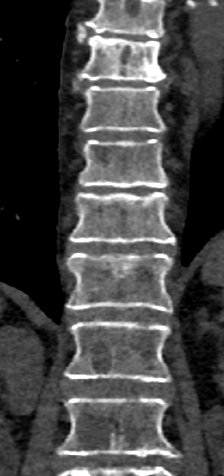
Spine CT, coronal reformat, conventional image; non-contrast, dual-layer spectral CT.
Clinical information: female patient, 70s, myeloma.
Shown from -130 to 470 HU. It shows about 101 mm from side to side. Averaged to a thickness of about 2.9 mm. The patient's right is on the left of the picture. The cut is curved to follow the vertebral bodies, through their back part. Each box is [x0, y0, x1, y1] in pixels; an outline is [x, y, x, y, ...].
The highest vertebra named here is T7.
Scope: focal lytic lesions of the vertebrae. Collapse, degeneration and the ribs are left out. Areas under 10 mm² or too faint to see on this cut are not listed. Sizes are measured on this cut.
The image shows T7 to L3.
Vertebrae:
T7: [86, 0, 163, 38]
T8: [80, 37, 165, 81]
T9: [79, 87, 164, 130]
T10: [79, 140, 167, 187]
T11: [69, 193, 174, 243]
T12: [66, 254, 172, 311]
L1: [64, 322, 169, 381]
L2: [58, 397, 178, 456]
L3: [58, 467, 172, 475]
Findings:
| Finding | Size | Location |
|---|---|---|
| focal osteolytic lesion | partly visible | [125, 0, 140, 16] |
| focal osteolytic lesion | 6 x 3 mm | [121, 50, 128, 63] |
| focal osteolytic lesion | 10 x 6 mm | [92, 146, 109, 163] |
| focal osteolytic lesion | 9 x 8 mm | [136, 266, 154, 282] |
| focal osteolytic lesion | 13 x 9 mm | [90, 344, 111, 372] |
| focal osteolytic lesion | 22 x 16 mm | outline [84, 413, 102, 416, 106, 422, 112, 416, 113, 422, 117, 421, 119, 423, 119, 435, 109, 434, 109, 446, 106, 449, 102, 447, 97, 449, 79, 448, 75, 427, 77, 418] |